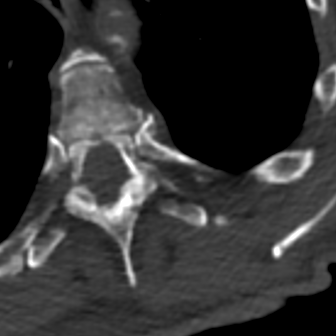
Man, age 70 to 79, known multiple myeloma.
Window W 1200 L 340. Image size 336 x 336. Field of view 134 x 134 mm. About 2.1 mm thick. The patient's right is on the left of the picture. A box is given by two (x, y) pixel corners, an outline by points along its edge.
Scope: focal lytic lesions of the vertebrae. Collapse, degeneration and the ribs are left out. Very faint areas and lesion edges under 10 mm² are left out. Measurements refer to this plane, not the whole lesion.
Transverse CT image centered on the spine, conventional image; non-contrast, dual-layer spectral CT.
The slice lies in the thoracic spine.
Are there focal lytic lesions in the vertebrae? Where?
8 x 4 mm lytic lesion, at (62, 96)-(79, 112). 11 x 6 mm lytic lesion, at (99, 84)-(124, 100).
Summary: two lytic lesions. Largest: 11 x 6 mm.